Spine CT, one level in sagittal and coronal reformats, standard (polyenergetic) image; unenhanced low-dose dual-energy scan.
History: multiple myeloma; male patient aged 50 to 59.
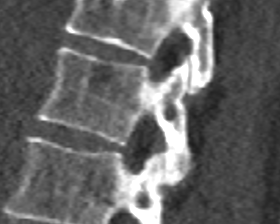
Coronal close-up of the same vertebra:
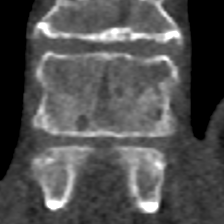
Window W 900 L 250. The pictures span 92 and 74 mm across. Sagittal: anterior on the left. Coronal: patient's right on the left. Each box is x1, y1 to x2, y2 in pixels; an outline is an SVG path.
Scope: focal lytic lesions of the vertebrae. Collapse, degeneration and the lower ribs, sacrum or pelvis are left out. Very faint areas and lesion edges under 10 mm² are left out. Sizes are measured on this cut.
Region: thoracic and lumbar spine.
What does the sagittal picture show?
Osteolytic lesion, 0.9 x 0.7 cm, at x1=90 y1=64 x2=112 y2=87.
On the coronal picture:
- Osteolytic lesion, partly visible, at x1=117 y1=0 x2=131 y2=23.
- Osteolytic lesion, 0.5 x 0.4 cm, at x1=75 y1=115 x2=88 y2=130.
- Osteolytic lesion, 1.4 x 0.4 cm, at x1=95 y1=73 x2=109 y2=114.
- Osteolytic lesion, 1.0 x 0.6 cm, at x1=139 y1=62 x2=168 y2=81.
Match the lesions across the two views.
The lesion at x1=90 y1=64 x2=112 y2=87 (sagittal) is the one at x1=139 y1=62 x2=168 y2=81 (coronal): 7 mm front to back, 10 mm side to side, 8 mm tall.